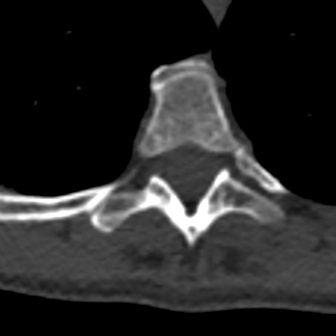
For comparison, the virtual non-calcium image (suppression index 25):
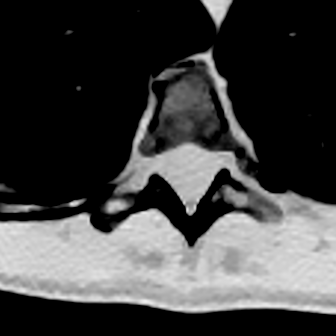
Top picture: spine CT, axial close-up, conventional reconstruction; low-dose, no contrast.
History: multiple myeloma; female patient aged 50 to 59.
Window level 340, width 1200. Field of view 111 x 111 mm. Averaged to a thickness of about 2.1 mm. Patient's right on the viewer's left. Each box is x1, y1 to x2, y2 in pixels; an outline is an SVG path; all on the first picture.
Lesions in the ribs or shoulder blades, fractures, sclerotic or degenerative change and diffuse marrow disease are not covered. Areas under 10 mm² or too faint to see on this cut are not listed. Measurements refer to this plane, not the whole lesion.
Thoracic spine.
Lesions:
No focal lytic lesion is marked on this image.